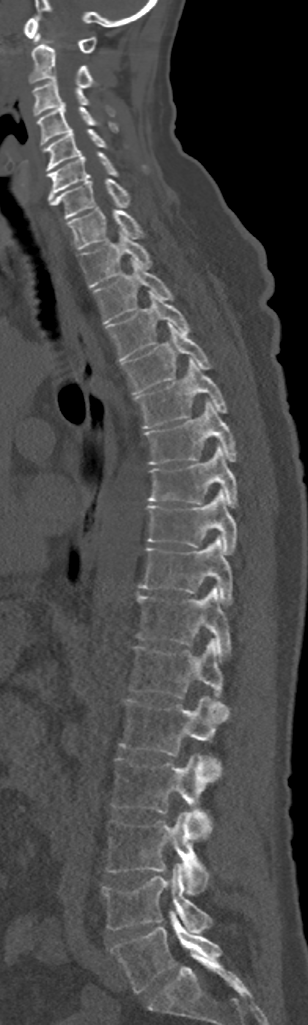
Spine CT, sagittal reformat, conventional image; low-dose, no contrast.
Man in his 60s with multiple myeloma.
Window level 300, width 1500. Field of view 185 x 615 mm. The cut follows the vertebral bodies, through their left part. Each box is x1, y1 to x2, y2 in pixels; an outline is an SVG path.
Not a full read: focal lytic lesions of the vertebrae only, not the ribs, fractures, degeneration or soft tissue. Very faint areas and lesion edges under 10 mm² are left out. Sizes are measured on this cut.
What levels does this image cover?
The image shows C1 to L5.
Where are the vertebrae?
C1: x1=24 y1=17 x2=96 y2=52; C2: x1=30 y1=44 x2=92 y2=87; C3: x1=32 y1=77 x2=114 y2=115; C4: x1=37 y1=105 x2=118 y2=144; C5: x1=44 y1=129 x2=104 y2=170; C6: x1=47 y1=153 x2=146 y2=201; C7: x1=51 y1=179 x2=130 y2=218; T1: x1=67 y1=207 x2=144 y2=249; T2: x1=79 y1=233 x2=152 y2=287; T3: x1=93 y1=261 x2=172 y2=323; T4: x1=105 y1=291 x2=189 y2=360; T5: x1=121 y1=323 x2=211 y2=393; T6: x1=135 y1=358 x2=225 y2=428; T7: x1=145 y1=401 x2=235 y2=463; T8: x1=148 y1=446 x2=237 y2=508; T9: x1=146 y1=490 x2=236 y2=554; T10: x1=139 y1=536 x2=232 y2=604; T11: x1=137 y1=587 x2=230 y2=658; T12: x1=129 y1=639 x2=227 y2=720; L1: x1=120 y1=697 x2=219 y2=768; L2: x1=111 y1=754 x2=219 y2=838; L3: x1=105 y1=812 x2=208 y2=893; L4: x1=102 y1=864 x2=211 y2=932; L5: x1=110 y1=912 x2=221 y2=992
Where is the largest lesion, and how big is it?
Focal lytic lesion, 16 x 6 mm, at x1=147 y1=602 x2=157 y2=627; attenuation near -10 HU.
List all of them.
- Focal lytic lesion, 4 x 3 mm, at x1=65 y1=151 x2=70 y2=155.
- Focal lytic lesion, 6 x 4 mm, at x1=128 y1=336 x2=134 y2=344.
- Focal lytic lesion, 16 x 6 mm, at x1=147 y1=602 x2=157 y2=627; attenuation near -10 HU.
- Focal lytic lesion, 7 x 5 mm, at x1=134 y1=709 x2=142 y2=719.
- Focal lytic lesion, 10 x 6 mm, seen as 2 separate areas, of which the first was measured, x1=129 y1=774 x2=145 y2=784 and x1=120 y1=766 x2=132 y2=774.